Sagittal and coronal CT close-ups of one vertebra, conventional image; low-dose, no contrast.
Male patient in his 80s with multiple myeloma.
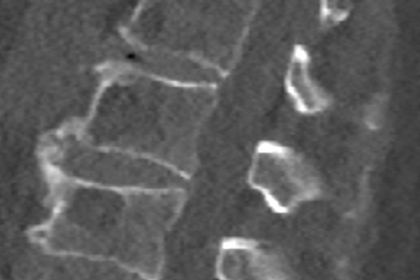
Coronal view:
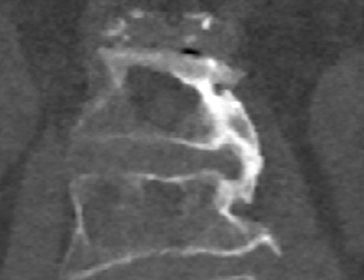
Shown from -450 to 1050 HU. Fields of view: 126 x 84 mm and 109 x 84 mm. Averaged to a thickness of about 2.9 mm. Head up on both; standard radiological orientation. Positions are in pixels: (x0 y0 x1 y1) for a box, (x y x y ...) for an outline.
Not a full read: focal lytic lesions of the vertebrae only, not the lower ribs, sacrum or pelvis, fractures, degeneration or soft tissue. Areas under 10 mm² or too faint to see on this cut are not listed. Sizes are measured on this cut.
The pictures show the thoracic and lumbar spine.
The pictures are centered on L2. Neighbors in view: T12, L1 and L3.
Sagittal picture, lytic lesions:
- 5 by 3 mm focal osteolytic lesion, at (151 13 163 30).
- 26 by 16 mm focal osteolytic lesion, outline (152 83 160 86 163 96 163 101 157 106 156 121 129 134 120 134 115 140 97 143 90 129 99 114 99 104 112 86 127 87 143 100).
- 17 by 12 mm focal osteolytic lesion, at (67 189 121 230).
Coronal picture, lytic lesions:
- 23 by 16 mm focal osteolytic lesion, outline (136 67 172 76 181 88 195 93 198 102 176 124 175 130 165 131 140 120 134 113 134 107 128 100 131 95 128 71).
- 15 by 6 mm focal osteolytic lesion, outline (103 184 115 186 117 195 106 204 105 209 95 212 94 225 90 227 85 222 85 204 98 196 98 190).
- 14 by 9 mm focal osteolytic lesion, at (144 180 185 215).
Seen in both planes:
The lesion at (90 83 163 143) (sagittal) is the one at (128 67 198 131) (coronal): 22 mm front to back, 21 mm side to side, 19 mm tall.
The lesion at (67 189 121 230) (sagittal) is the one at (144 180 185 215) (coronal): 16 mm front to back, 12 mm side to side, 12 mm tall.